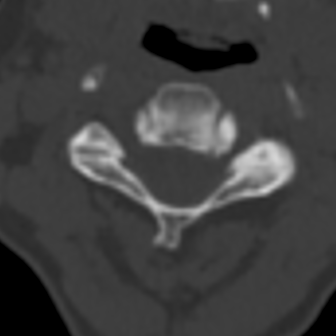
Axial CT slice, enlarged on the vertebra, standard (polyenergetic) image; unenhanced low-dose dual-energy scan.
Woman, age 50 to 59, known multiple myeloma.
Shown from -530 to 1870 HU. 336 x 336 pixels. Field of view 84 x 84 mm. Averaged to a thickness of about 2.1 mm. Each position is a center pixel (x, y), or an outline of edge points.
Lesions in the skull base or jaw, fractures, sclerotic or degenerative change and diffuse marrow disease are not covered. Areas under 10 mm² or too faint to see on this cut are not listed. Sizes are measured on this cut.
The slice lies in the cervical spine.
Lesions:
No lytic lesion is recorded on this cut.